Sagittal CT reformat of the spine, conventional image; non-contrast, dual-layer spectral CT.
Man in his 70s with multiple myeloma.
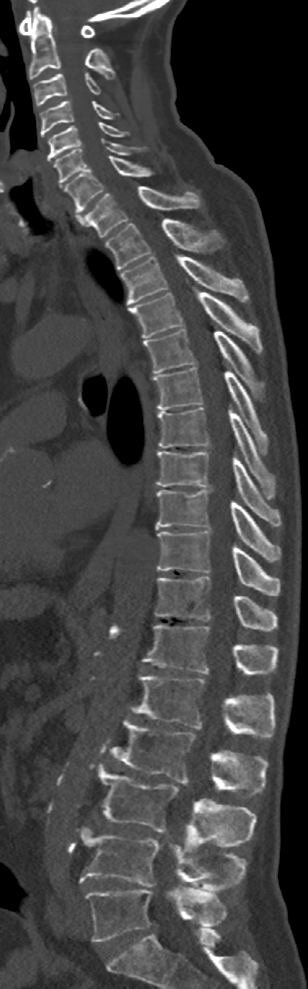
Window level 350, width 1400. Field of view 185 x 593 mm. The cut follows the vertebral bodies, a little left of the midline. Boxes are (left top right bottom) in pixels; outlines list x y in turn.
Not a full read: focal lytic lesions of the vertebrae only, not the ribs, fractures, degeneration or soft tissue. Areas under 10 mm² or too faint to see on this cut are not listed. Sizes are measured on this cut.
Vertebrae in view: C1 to L5.
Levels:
C1: (18 10 94 37)
C2: (28 10 115 79)
C3: (33 72 100 105)
C4: (40 101 118 134)
C5: (47 123 127 160)
C6: (54 139 129 185)
C7: (64 156 150 211)
T1: (77 186 199 237)
T2: (106 218 220 269)
T3: (121 256 248 304)
T4: (129 292 261 353)
T5: (144 329 263 401)
T6: (153 367 266 453)
T7: (158 407 274 498)
T8: (157 451 281 526)
T9: (155 490 281 561)
T10: (157 531 280 595)
T11: (155 576 278 631)
T12: (142 625 278 674)
L1: (131 677 274 737)
L2: (110 721 268 794)
L3: (98 766 256 850)
L4: (80 828 245 890)
L5: (85 888 226 940)
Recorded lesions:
- 6 mm focal lytic lesion, at (179 339 183 348).
- 6 mm focal lytic lesion, at (187 602 193 610).
- 12 mm focal lytic lesion, at (138 734 154 751).
- 5 mm focal lytic lesion, at (141 894 146 900).